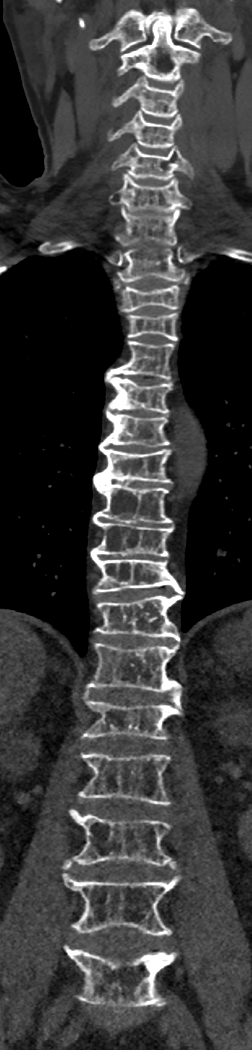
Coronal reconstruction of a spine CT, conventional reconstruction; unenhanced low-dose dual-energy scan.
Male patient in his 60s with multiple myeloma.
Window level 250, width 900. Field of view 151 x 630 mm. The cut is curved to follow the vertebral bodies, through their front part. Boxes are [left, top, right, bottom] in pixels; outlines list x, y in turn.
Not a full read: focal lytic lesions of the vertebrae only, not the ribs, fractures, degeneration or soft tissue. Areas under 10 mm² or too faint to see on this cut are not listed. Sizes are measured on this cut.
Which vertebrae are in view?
Vertebrae in view: C1 to L5.
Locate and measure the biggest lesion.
32 by 15 mm focal osteolytic lesion, in 2 parts (size of the first), outline [119, 490, 128, 491, 136, 496, 139, 503, 143, 500, 151, 505, 158, 502, 158, 519, 152, 519, 149, 515, 140, 514, 138, 508, 134, 512, 125, 511, 112, 513, 110, 510, 112, 495] and [146, 494, 153, 500].
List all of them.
15 by 11 mm focal osteolytic lesion, at [154, 48, 173, 72].
13 by 6 mm focal osteolytic lesion, at [160, 152, 177, 170].
8 by 3 mm focal osteolytic lesion, at [134, 191, 140, 204].
8 by 3 mm focal osteolytic lesion, at [159, 193, 164, 204].
6 by 3 mm focal osteolytic lesion, at [132, 226, 137, 235].
11 by 5 mm focal osteolytic lesion, at [157, 254, 166, 270].
5 by 4 mm focal osteolytic lesion, at [164, 293, 172, 299].
8 by 3 mm focal osteolytic lesion, in 3 parts (size of the first), [165, 321, 170, 333], [136, 319, 142, 330] and [146, 323, 152, 328].
8 by 3 mm focal osteolytic lesion, in 2 parts (size of the first), [160, 352, 164, 364] and [151, 360, 158, 368].
9 by 6 mm focal osteolytic lesion, in 2 parts (size of the first), [152, 394, 161, 406] and [139, 392, 146, 401].
8 by 5 mm focal osteolytic lesion, at [139, 430, 152, 438].
16 by 10 mm focal osteolytic lesion, in 2 parts (size of the first), [117, 458, 142, 474] and [147, 457, 159, 471].
32 by 15 mm focal osteolytic lesion, in 2 parts (size of the first), outline [119, 490, 128, 491, 136, 496, 139, 503, 143, 500, 151, 505, 158, 502, 158, 519, 152, 519, 149, 515, 140, 514, 138, 508, 134, 512, 125, 511, 112, 513, 110, 510, 112, 495] and [146, 494, 153, 500].
22 by 15 mm focal osteolytic lesion, in 2 parts (size of the first), [104, 526, 138, 551] and [143, 530, 161, 546].
15 by 11 mm focal osteolytic lesion, in 2 parts (size of the first), [107, 564, 130, 581] and [134, 564, 156, 583].
23 by 16 mm focal osteolytic lesion, in 2 parts (size of the first), outline [146, 602, 152, 604, 163, 619, 160, 622, 159, 628, 157, 630, 150, 629, 148, 632, 146, 632, 143, 629, 139, 629, 136, 625, 136, 622, 138, 620, 136, 614, 133, 613, 129, 616, 126, 614, 126, 610, 129, 608, 132, 611, 136, 611, 138, 608, 142, 609] and [108, 607, 131, 630].
18 by 16 mm focal osteolytic lesion, in 2 parts (size of the first), [121, 656, 151, 683] and [145, 651, 159, 665].
17 by 12 mm focal osteolytic lesion, at [105, 710, 126, 730].
7 by 4 mm focal osteolytic lesion, at [139, 719, 145, 730].
22 by 10 mm focal osteolytic lesion, in 3 parts (size of the first), [139, 760, 156, 796], [123, 763, 129, 792] and [107, 773, 117, 792].
23 by 15 mm focal osteolytic lesion, in 3 parts (size of the first), [90, 823, 120, 854], outline [150, 829, 153, 829, 155, 833, 155, 848, 157, 850, 156, 853, 163, 858, 162, 861, 159, 861, 158, 859, 153, 859, 149, 855, 146, 848, 144, 835] and [125, 829, 133, 840].
23 by 19 mm focal osteolytic lesion, in 2 parts (size of the first), outline [126, 887, 141, 888, 143, 889, 144, 894, 152, 894, 155, 897, 154, 899, 149, 900, 150, 907, 141, 912, 143, 917, 138, 922, 126, 921, 123, 917] and [83, 886, 107, 921].
26 by 19 mm focal osteolytic lesion, in 4 parts (size of the first), outline [139, 965, 143, 965, 145, 967, 146, 973, 133, 988, 133, 996, 127, 995, 124, 997, 121, 993, 120, 983, 117, 980, 110, 983, 107, 982, 103, 976, 105, 970, 109, 973, 110, 971, 117, 970, 121, 967, 136, 968], [92, 961, 106, 970], [97, 983, 104, 992] and [112, 990, 117, 1000].